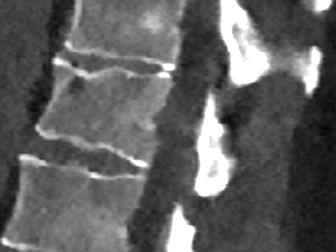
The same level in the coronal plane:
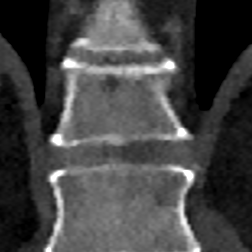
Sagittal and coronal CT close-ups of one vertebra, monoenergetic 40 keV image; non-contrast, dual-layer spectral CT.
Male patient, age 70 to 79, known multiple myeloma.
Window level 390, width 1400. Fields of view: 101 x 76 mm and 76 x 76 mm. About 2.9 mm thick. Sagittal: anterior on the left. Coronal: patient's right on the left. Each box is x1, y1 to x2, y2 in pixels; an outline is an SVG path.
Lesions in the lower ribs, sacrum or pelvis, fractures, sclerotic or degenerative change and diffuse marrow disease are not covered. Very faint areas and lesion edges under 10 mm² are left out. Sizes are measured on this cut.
Region: thoracic and lumbar spine.
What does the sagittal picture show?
Focal osteolytic lesion, 0.6 x 0.5 cm, at x1=68 y1=76 x2=84 y2=93.
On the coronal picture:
Focal osteolytic lesion, 0.6 x 0.5 cm, at x1=99 y1=74 x2=120 y2=91.
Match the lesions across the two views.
Sagittal x1=68 y1=76 x2=84 y2=93 matches coronal x1=99 y1=74 x2=120 y2=91; AP 5 mm, transverse 6 mm, craniocaudal 5 mm.